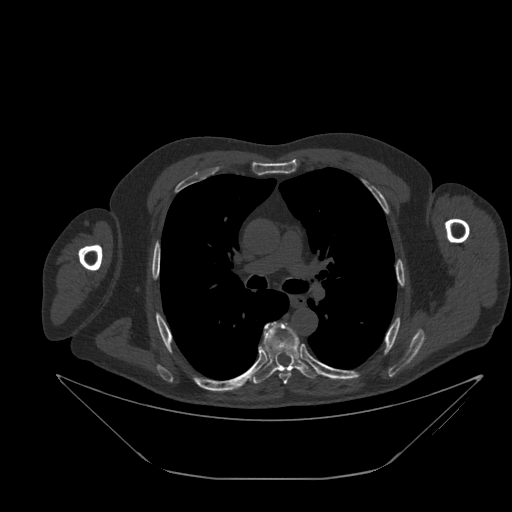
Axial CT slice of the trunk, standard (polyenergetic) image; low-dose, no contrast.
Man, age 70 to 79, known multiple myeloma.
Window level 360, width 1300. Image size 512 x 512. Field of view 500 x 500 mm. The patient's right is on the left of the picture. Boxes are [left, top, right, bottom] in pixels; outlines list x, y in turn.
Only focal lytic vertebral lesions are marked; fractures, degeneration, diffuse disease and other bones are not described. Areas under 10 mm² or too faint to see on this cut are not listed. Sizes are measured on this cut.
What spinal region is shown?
Region: thoracic spine.
Levels in the slice: T6 and T7.
Vertebra: [253, 324, 316, 383].
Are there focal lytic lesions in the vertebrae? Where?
No lytic lesion is recorded on this cut.